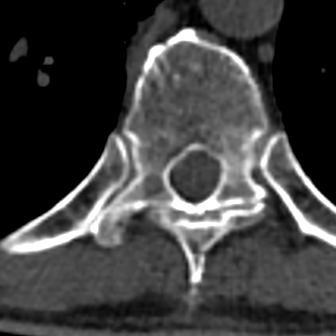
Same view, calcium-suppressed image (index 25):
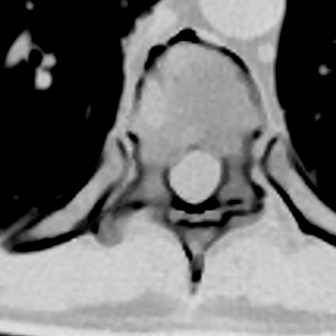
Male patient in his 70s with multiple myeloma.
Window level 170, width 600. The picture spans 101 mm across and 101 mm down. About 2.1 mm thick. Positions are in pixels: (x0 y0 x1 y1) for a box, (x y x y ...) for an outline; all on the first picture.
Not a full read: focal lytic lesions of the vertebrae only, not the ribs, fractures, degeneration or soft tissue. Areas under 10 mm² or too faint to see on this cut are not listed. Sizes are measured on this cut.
Top picture: axial CT slice, enlarged on the vertebra, standard (polyenergetic) image; low-dose, no contrast.
Region: thoracic spine.
Levels in the slice: T9 and T10.
The vertebra's cross-section is at (91 31 266 244).
Spine lesions on this image:
- 1.6 x 0.8 cm focal lytic lesion, outline (177 46 200 47 213 59 209 64 202 64 191 58 185 66 184 73 174 71 168 79 167 71 161 64 166 64 167 54).